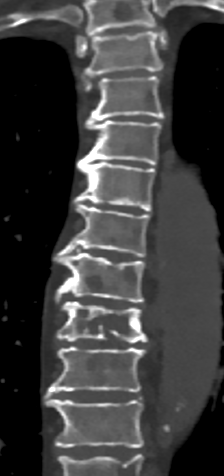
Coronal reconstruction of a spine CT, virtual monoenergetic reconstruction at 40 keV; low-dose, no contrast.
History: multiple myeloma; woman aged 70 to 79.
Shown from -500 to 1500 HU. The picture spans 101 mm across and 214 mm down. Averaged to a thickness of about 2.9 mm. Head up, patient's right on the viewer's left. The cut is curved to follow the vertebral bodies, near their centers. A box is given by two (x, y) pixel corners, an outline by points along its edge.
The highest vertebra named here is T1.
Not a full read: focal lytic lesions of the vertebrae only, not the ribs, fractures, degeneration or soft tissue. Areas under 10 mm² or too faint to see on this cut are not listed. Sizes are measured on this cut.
The image shows T1 to T11.
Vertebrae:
T1: (83, 0)-(155, 35); T2: (87, 31)-(161, 75); T3: (90, 76)-(163, 119); T4: (80, 121)-(161, 163); T5: (77, 163)-(154, 209); T6: (62, 205)-(148, 256); T7: (57, 254)-(143, 302); T8: (55, 303)-(145, 342); T9: (48, 348)-(143, 392); T10: (46, 400)-(143, 446); T11: (58, 455)-(143, 475)
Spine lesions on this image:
[{"label": "focal osteolytic lesion", "size": "0.9 x 0.7 cm", "location": "(114, 3)-(133, 19)"},
{"label": "focal osteolytic lesion", "size": "0.4 x 0.4 cm", "location": "(133, 227)-(141, 236)"},
{"label": "focal osteolytic lesion", "size": "0.9 x 0.7 cm", "location": "(85, 275)-(102, 292)"},
{"label": "focal osteolytic lesion", "size": "0.8 x 0.5 cm", "location": "(124, 266)-(136, 282)"},
{"label": "focal osteolytic lesion", "size": "2.5 x 1.1 cm", "location": "outline (79, 310) (86, 310) (86, 321) (91, 321) (99, 315) (115, 314) (118, 316) (125, 316) (126, 324) (130, 330) (127, 334) (123, 334) (114, 329) (110, 329) (108, 331) (113, 336) (108, 336) (103, 331) (103, 326) (100, 324) (97, 327) (96, 333) (89, 333) (87, 327) (81, 331) (77, 327)"},
{"label": "focal osteolytic lesion", "size": "1.6 x 0.8 cm", "location": "outline (102, 353) (119, 354) (119, 366) (117, 362) (115, 363) (114, 368) (110, 365) (104, 368) (96, 364) (95, 370) (88, 370) (85, 362) (93, 358) (96, 354) (99, 357)"},
{"label": "focal osteolytic lesion", "size": "partly shown", "location": "(112, 464)-(134, 475)"}]